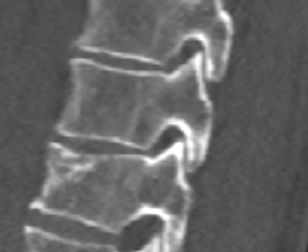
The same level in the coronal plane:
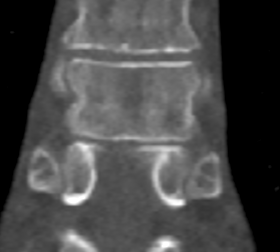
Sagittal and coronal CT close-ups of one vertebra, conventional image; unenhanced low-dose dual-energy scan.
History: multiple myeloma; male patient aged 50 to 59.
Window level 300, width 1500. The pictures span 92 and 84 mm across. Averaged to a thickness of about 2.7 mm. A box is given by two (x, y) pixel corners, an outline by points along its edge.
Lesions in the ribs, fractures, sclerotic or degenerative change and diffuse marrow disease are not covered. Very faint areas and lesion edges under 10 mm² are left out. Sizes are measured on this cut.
The pictures show the thoracic spine.
Centered on T10. Neighbors in view: T9, T11 and T12.
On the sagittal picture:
[{"label": "focal lytic lesion", "size": "partly visible", "location": "outline (120, 0) (142, 0) (140, 5) (152, 13) (130, 13) (125, 16) (124, 21) (120, 21) (115, 13)", "density": "mean about 70 HU"},
{"label": "focal lytic lesion", "size": "8 x 4 mm", "location": "(135, 117)-(149, 141)"}]
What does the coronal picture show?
[{"label": "focal lytic lesion", "size": "partly visible", "location": "(97, 0)-(115, 18)"},
{"label": "focal lytic lesion", "size": "10 x 5 mm", "location": "outline (132, 71) (142, 73) (139, 85) (142, 99) (139, 102) (125, 99) (129, 93) (128, 79)"},
{"label": "focal lytic lesion", "size": "8 x 5 mm", "location": "outline (168, 108) (179, 110) (180, 124) (174, 132) (164, 126)"}]
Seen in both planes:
Sagittal (135, 117)-(149, 141) matches coronal (164, 108)-(180, 132); AP 4 mm, transverse 5 mm, craniocaudal 7 mm.